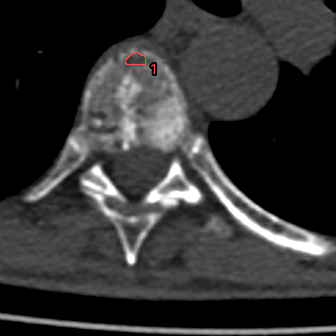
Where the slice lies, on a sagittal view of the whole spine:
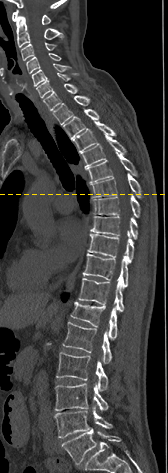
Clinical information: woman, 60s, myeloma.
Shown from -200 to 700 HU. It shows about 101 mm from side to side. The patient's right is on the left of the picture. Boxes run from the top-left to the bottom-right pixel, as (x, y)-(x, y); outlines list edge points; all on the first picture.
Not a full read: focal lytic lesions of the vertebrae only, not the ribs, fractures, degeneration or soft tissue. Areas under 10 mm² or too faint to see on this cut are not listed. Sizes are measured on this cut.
Top picture: axial CT slice, enlarged on the vertebra, conventional reconstruction; unenhanced low-dose dual-energy scan.
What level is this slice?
The slice cuts parts of T6 and T7.
The vertebra's cross-section is at (79, 48)-(189, 262).
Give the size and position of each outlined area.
1. Focal lytic lesion, 6 x 3 mm, at (126, 53)-(144, 63).